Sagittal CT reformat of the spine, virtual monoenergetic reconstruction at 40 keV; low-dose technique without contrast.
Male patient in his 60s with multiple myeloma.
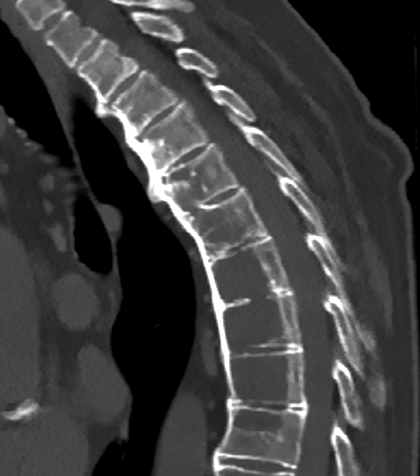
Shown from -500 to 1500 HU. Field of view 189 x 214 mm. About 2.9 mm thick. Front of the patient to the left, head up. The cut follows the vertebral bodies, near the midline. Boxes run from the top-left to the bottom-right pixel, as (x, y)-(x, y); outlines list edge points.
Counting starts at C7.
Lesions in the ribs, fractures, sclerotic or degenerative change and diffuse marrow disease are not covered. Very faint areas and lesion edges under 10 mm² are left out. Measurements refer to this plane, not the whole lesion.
Vertebrae in view: C7 to T11.
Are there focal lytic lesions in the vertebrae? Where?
45 x 26 mm focal osteolytic lesion, outline (247, 249) (252, 249) (267, 277) (265, 297) (278, 307) (283, 332) (265, 342) (230, 346) (225, 312) (251, 300) (238, 297) (227, 302) (221, 297) (212, 268) (218, 261). Focal osteolytic lesion, 30 x 20 mm, outline (246, 357) (285, 357) (287, 394) (284, 399) (254, 402) (236, 394) (231, 373) (232, 359). 22 x 10 mm focal osteolytic lesion, at (234, 410)-(282, 431). Focal osteolytic lesion, partly visible, at (221, 471)-(255, 475).
Summary: four focal osteolytic lesions.